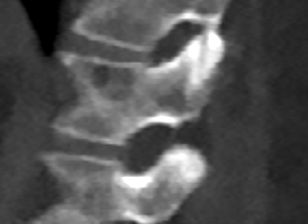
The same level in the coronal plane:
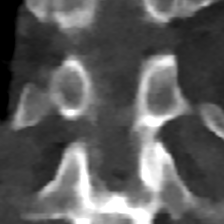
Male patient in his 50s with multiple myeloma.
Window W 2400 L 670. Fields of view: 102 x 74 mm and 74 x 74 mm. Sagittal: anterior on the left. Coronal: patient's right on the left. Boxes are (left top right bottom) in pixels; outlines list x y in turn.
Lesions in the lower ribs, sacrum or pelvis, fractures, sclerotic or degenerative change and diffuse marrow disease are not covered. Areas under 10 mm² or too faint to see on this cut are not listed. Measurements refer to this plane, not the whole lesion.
Spine CT, one level in sagittal and coronal reformats, monoenergetic 40 keV image; low-dose technique without contrast.
Region: thoracic and lumbar spine.
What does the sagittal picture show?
| Label | Size on this cut | Position |
|---|---|---|
| focal lytic lesion | 7 x 5 mm | (94 66 108 87) |
| focal lytic lesion | 9 x 7 mm | (159 90 186 110) |
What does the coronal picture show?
| Finding | Size | Location |
|---|---|---|
| focal lytic lesion | 7 x 4 mm | (62 88 79 101) |
| focal lytic lesion | 7 x 5 mm | (151 87 170 105) |
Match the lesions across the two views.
Sagittal (159 90 186 110) matches coronal (151 87 170 105); AP 9 mm, transverse 6 mm, craniocaudal 7 mm.